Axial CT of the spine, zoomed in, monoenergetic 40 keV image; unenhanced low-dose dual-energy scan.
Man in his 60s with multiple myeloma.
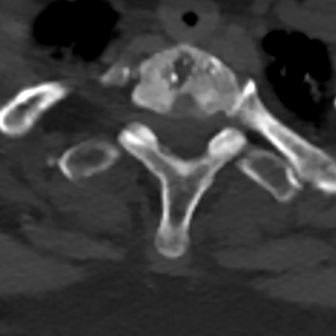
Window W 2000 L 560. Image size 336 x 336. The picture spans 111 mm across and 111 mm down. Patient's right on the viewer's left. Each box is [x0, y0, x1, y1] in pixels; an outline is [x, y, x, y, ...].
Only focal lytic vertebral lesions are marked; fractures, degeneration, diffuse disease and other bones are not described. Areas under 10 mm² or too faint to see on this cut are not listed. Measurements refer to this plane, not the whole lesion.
Thoracic spine.
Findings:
12 x 6 mm focal lytic lesion, at [175, 53, 194, 86]. Focal lytic lesion, 7 x 6 mm, at [175, 93, 194, 112].
In all, two focal lytic lesions on this image. The largest measures 12 x 6 mm.